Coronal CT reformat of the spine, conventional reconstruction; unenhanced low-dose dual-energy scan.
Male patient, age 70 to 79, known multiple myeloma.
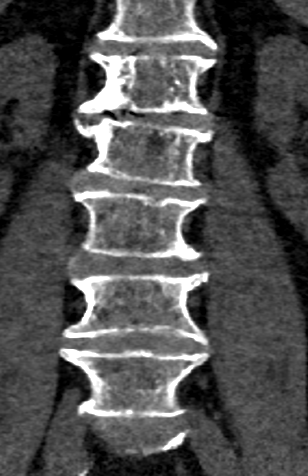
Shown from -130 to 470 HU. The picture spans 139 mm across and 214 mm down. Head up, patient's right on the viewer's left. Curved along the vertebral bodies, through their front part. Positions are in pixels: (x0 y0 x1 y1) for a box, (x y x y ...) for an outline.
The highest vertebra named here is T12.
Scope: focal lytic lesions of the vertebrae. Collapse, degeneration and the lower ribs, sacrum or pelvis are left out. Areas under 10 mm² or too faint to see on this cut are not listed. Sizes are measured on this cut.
Levels shown: T12 to L5.
Vertebrae:
T12: (97 0 216 48)
L1: (78 53 213 114)
L2: (76 119 211 185)
L3: (74 191 203 259)
L4: (63 273 207 342)
L5: (60 350 207 416)
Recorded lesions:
[{"label": "focal osteolytic lesion", "size": "14 by 9 mm", "location": "(145 130 167 160)", "density": "about 0 HU inside"},
{"label": "focal osteolytic lesion", "size": "6 by 3 mm", "location": "(97 212 105 222)"},
{"label": "focal osteolytic lesion", "size": "6 by 5 mm", "location": "(97 309 107 321)"}]